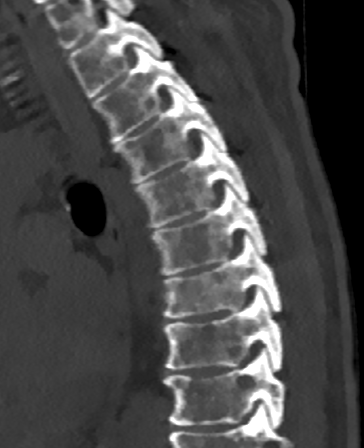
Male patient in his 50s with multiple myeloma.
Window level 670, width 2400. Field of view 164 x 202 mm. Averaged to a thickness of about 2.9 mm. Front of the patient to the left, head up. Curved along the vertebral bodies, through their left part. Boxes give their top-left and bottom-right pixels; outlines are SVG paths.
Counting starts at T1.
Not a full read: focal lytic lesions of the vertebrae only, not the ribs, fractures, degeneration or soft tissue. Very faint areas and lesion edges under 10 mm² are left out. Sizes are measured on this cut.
Sagittal CT reformat of the spine, 40 keV virtual monoenergetic image; low-dose technique without contrast.
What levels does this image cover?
Vertebrae in view: T1 to T10.
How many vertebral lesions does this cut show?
Ten lytic lesions.
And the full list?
- Lytic lesion, 8 mm, seen as 2 separate areas, of which the first was measured, x1=54 y1=5 x2=70 y2=22 and x1=60 y1=26 x2=77 y2=41.
- Lytic lesion, 17 mm, outline M77 56H93L98 58L99 63L97 68L99 71L95 73V76L104 79V81L95 80L92 83H86L84 81L85 74L80 70L79 63L75 60V57Z.
- Lytic lesion, 19 mm, seen as 2 separate areas, of which the first was measured, outline M115 93H125L128 97H135V101L133 102L136 105V108L143 112L141 116H138L135 119V123L124 129L123 132L118 129L121 125V118L113 114L114 111L111 108H107L104 103L110 94Z and x1=145 y1=98 x2=154 y2=109.
- Lytic lesion, 23 mm, outline M156 129H160L163 135L161 144L158 147L167 156H177L175 158L159 160L155 163L156 166H151L141 144L139 143L133 146H128L127 144L128 142H136L139 138H148Z.
- Lytic lesion, 20 mm, outline M175 173H182L188 176L184 181L186 188L185 192L183 194L177 192L173 195L177 199L176 203L183 207L185 205L183 199H191L194 206L192 209L182 210L174 214H167L166 209L170 206L168 204H158V200L155 197L154 186L169 178H174L176 176Z.
- Lytic lesion, 18 mm, seen as 2 separate areas, of which the first was measured, outline M201 224H203L207 230L204 234L207 236L209 257L203 261L194 262L191 258L187 257L183 248H179L180 241L183 236V228H188L190 230Z and x1=217 y1=241 x2=229 y2=252.
- Lytic lesion, 6 mm, at x1=212 y1=272 x2=221 y2=282.
- Lytic lesion, 22 mm, outline M208 324L215 327L213 334L216 337V340L208 345L209 350L207 351L202 352L198 350L196 353H186V356L196 357L191 358L185 363L178 351V344L190 337L193 331L190 329L191 328H200Z.
- Lytic lesion, 22 mm, seen as 2 separate areas, of which the first was measured, outline M192 381L199 382L211 388L203 405L206 411L214 408H228V411L218 418H207L194 421V415L187 405V394L185 391Z and outline M240 376H250L253 385L240 392V400H233V393L231 390L239 388L237 381Z.
- Lytic lesion, partly visible, outline M218 437L232 439L231 441L239 444V447H205L204 444L209 438Z.